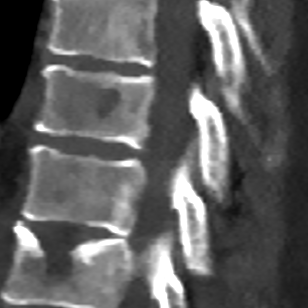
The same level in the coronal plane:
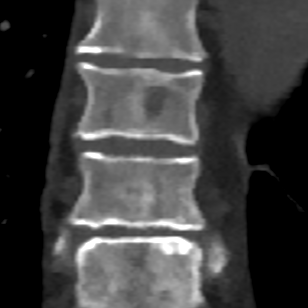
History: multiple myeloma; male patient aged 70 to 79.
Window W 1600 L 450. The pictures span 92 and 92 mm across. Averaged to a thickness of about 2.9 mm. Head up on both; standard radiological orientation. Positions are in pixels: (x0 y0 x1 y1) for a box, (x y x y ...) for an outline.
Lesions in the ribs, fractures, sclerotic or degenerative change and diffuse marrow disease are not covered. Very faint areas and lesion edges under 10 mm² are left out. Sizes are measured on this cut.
Sagittal and coronal CT close-ups of one vertebra, monoenergetic 40 keV image; low-dose, no contrast.
Region: thoracic spine.
Centered on T8. Also in view: T6, T7, T9 and T10.
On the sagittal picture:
Osteolytic lesion, 10 mm, at (98 89 120 118).
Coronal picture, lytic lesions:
10 mm osteolytic lesion, at (143 86 168 115).
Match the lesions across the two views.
The lesion at (98 89 120 118) (sagittal) is the one at (143 86 168 115) (coronal): 7 mm front to back, 8 mm side to side, 9 mm tall.